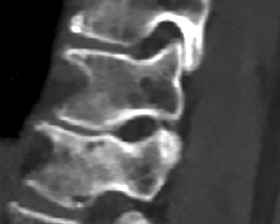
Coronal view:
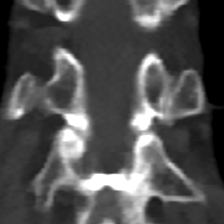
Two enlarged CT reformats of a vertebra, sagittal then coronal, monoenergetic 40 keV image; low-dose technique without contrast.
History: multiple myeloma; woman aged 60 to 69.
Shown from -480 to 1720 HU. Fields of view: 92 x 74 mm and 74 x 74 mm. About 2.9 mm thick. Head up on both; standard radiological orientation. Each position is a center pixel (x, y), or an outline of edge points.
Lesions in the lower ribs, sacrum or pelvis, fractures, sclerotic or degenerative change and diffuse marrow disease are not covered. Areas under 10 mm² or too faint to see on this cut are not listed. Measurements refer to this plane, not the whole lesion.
Thoracic and lumbar spine.
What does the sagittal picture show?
- Focal osteolytic lesion, partly visible, at center (159, 5).
- Focal osteolytic lesion, 16 by 10 mm, at center (150, 94).
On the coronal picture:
- Focal osteolytic lesion, 8 by 6 mm, at center (60, 96).
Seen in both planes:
Sagittal center (150, 94) matches coronal center (60, 96); AP 16 mm, transverse 7 mm, craniocaudal 10 mm.